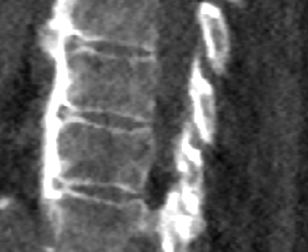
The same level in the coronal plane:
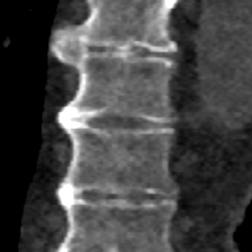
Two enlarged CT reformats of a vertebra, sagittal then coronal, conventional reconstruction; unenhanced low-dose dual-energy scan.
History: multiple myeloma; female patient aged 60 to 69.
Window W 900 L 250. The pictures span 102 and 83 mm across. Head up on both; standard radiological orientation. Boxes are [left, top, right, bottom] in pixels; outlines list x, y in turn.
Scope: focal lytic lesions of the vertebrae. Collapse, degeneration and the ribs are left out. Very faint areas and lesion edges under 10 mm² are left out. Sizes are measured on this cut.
Region: thoracic spine.
The pictures are centered on T8. Neighbors in view: T7, T9 and T10.
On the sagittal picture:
Focal osteolytic lesion, 5 x 4 mm, at [89, 57, 102, 71].
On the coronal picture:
Focal osteolytic lesion, 8 x 5 mm, at [130, 63, 152, 78].
Focal osteolytic lesion, 6 x 3 mm, at [153, 220, 161, 236].
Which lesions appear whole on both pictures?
Sagittal [89, 57, 102, 71] matches coronal [130, 63, 152, 78]; AP 4 mm, transverse 7 mm, craniocaudal 5 mm.